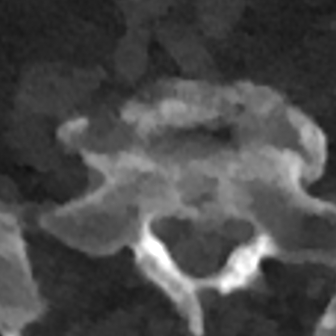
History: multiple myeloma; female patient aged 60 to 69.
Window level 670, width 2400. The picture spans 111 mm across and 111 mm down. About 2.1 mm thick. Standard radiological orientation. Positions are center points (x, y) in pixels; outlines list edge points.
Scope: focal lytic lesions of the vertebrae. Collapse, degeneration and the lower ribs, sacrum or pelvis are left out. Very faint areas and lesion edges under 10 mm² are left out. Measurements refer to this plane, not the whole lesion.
Axial CT of the spine, zoomed in, monoenergetic 40 keV image; low-dose, no contrast.
Lumbar spine.
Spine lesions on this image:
No lytic lesion is recorded on this cut.